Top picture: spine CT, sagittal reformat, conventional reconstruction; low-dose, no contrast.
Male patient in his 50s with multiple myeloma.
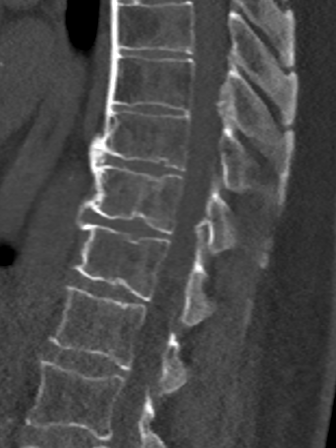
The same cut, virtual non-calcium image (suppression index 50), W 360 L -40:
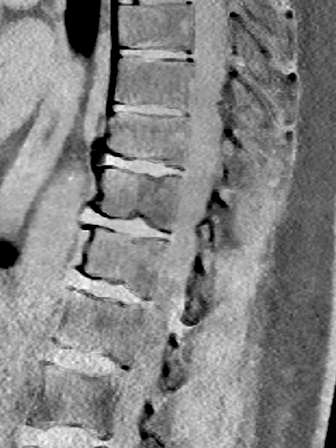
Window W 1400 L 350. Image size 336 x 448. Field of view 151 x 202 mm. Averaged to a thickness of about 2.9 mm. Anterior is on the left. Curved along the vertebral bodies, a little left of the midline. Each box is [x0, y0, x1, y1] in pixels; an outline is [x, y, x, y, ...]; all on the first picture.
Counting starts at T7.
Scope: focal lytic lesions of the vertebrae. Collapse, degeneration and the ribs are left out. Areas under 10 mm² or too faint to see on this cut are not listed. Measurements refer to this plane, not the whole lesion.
Levels shown: T7 to L2.
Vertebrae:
T7: [113, 0, 294, 65]
T8: [110, 0, 296, 122]
T9: [106, 50, 292, 179]
T10: [93, 107, 283, 204]
T11: [84, 146, 264, 265]
T12: [75, 223, 214, 325]
L1: [50, 287, 188, 395]
L2: [26, 360, 166, 447]
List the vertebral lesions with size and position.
Focal lytic lesion, 19 mm, outline [124, 8, 133, 8, 135, 10, 139, 8, 148, 9, 150, 14, 157, 19, 157, 29, 155, 32, 153, 34, 142, 34, 135, 41, 127, 45, 126, 36, 119, 33, 119, 18, 123, 14].
Focal lytic lesion, 8 mm, at [180, 18, 188, 34].
Focal lytic lesion, 20 mm, outline [126, 58, 130, 58, 131, 62, 140, 67, 138, 69, 140, 75, 140, 92, 135, 96, 131, 95, 128, 100, 120, 100, 115, 94, 119, 81, 124, 75, 124, 60].
Focal lytic lesion, 8 mm, at [178, 74, 190, 91].
Focal lytic lesion, 9 mm, at [169, 129, 183, 145].
Focal lytic lesion, 6 mm, at [110, 173, 121, 183].
Focal lytic lesion, 4 mm, at [147, 261, 155, 268].
Focal lytic lesion, 5 mm, at [85, 319, 92, 328].